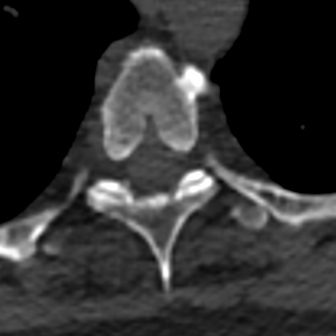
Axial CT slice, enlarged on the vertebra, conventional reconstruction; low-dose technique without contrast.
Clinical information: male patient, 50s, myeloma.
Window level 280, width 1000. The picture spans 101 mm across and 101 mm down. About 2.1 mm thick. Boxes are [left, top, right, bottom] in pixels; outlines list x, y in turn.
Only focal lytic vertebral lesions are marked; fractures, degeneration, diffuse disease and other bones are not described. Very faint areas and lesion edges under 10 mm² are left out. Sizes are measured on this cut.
Thoracic spine.
Findings:
| Label | Size on this cut | Position |
|---|---|---|
| focal osteolytic lesion | 12 x 10 mm, attenuation near 40 HU | [141, 206, 176, 244] |